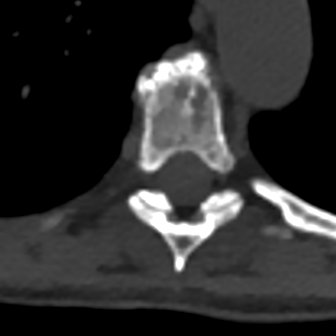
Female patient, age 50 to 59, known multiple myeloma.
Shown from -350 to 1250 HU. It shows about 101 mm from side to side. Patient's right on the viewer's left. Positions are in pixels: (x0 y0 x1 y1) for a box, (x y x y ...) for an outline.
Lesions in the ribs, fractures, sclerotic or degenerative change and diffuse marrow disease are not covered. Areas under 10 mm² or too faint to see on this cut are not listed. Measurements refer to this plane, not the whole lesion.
Spine CT, axial close-up, 40 keV virtual monoenergetic image; low-dose technique without contrast.
Region: thoracic spine.
Vertebra: (129 56 239 269).
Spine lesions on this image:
11 mm focal lytic lesion, in 2 parts (size of the first), (191 86 206 123) and (175 84 187 98).
Total: one focal lytic lesion.